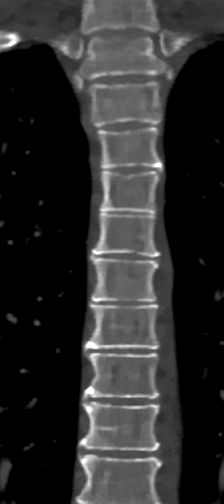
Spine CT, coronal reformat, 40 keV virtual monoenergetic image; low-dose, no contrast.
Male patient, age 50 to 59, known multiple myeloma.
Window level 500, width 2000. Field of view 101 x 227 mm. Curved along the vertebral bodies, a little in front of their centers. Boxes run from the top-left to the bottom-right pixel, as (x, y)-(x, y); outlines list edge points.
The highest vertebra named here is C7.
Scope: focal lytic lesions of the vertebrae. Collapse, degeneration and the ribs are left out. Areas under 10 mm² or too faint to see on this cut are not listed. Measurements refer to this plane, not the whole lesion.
Vertebrae in view: C7 to T10.
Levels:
C7: (80, 0)-(159, 33)
T1: (80, 37)-(165, 79)
T2: (89, 81)-(162, 125)
T3: (98, 127)-(162, 167)
T4: (100, 171)-(159, 213)
T5: (92, 214)-(159, 256)
T6: (92, 258)-(158, 301)
T7: (86, 305)-(159, 348)
T8: (84, 353)-(158, 398)
T9: (80, 402)-(160, 449)
T10: (76, 456)-(161, 503)
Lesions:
[{"label": "focal lytic lesion", "size": "4 by 3 mm", "location": "(146, 91)-(152, 100)"},
{"label": "focal lytic lesion", "size": "8 by 3 mm", "location": "(110, 181)-(116, 197)"},
{"label": "focal lytic lesion", "size": "7 by 3 mm", "location": "in 2 parts (size of the first), (132, 320)-(139, 335) and (142, 329)-(147, 338)"},
{"label": "focal lytic lesion", "size": "10 by 6 mm", "location": "(111, 363)-(125, 385)"},
{"label": "focal lytic lesion", "size": "7 by 4 mm", "location": "(139, 363)-(148, 377)"},
{"label": "focal lytic lesion", "size": "11 by 6 mm", "location": "(131, 413)-(145, 437)"}]